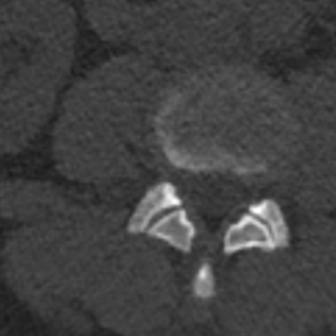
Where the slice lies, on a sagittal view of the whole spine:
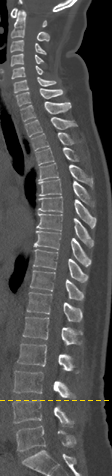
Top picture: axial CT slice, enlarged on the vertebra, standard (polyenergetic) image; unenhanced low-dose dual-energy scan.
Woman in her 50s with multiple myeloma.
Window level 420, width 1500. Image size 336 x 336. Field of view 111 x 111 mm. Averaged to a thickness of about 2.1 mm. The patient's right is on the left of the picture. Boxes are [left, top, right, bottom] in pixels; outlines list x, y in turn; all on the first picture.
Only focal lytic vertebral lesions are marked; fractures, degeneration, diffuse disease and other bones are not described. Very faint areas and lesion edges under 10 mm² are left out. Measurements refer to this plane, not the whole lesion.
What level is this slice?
The slice cuts parts of L3 and L4.
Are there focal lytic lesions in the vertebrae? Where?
No focal lytic lesion is marked on this image.